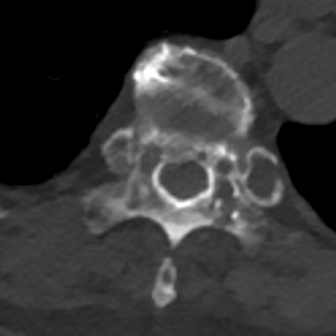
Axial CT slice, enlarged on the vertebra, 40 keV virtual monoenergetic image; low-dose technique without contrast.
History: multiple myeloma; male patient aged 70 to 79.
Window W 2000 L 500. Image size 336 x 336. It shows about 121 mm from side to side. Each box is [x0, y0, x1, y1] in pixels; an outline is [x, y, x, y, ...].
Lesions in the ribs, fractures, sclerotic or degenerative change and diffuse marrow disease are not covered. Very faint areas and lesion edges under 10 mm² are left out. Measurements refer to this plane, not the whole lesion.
Region: thoracic spine.
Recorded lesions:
Focal osteolytic lesion, 5 x 3 mm, at [198, 64, 208, 78].
Focal osteolytic lesion, 7 x 5 mm, at [141, 155, 157, 172].
Focal osteolytic lesion, 6 x 5 mm, seen as 2 separate areas, of which the first was measured, [217, 182, 230, 197] and [217, 160, 230, 173].